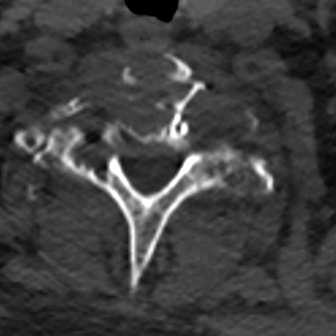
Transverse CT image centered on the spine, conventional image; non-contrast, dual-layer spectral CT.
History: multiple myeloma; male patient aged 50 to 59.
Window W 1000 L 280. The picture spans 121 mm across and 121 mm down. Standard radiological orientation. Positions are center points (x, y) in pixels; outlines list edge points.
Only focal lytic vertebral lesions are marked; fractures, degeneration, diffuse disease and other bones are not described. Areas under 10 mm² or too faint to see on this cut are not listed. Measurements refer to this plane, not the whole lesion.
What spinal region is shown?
The slice lies in the cervical and thoracic spine.
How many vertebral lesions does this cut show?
One osteolytic lesion.
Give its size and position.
- Osteolytic lesion, 30 by 21 mm, seen as 2 separate areas, of which the first was measured, outline (155, 54) (174, 63) (173, 70) (167, 74) (169, 80) (174, 84) (186, 84) (188, 89) (182, 96) (172, 98) (168, 123) (160, 124) (153, 132) (140, 134) (134, 129) (134, 116) (140, 111) (137, 96) (130, 91) (137, 85) (137, 80) (130, 70) (136, 62) (147, 60) and outline (92, 122) (103, 123) (104, 129) (101, 139) (113, 148) (120, 143) (122, 130) (128, 137) (121, 151) (113, 151) (106, 156) (106, 166) (100, 172) (97, 172) (91, 164) (80, 161) (75, 155) (75, 150) (86, 140) (81, 126).